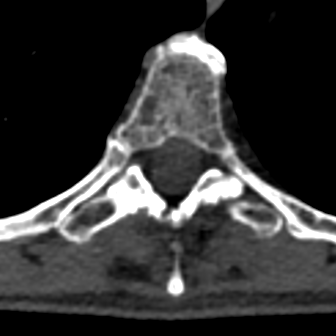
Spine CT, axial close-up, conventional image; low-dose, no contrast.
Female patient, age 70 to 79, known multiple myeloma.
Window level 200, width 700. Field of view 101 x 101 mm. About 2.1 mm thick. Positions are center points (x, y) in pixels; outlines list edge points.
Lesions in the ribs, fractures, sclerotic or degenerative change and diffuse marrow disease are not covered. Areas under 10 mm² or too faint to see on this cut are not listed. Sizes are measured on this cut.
Thoracic spine.
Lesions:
| Finding | Size | Location |
|---|---|---|
| focal lytic lesion | 9 x 5 mm | in 2 parts (size of the first), center (147, 109) and center (170, 68) |